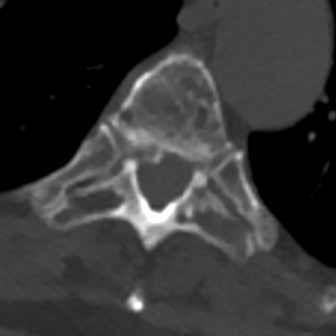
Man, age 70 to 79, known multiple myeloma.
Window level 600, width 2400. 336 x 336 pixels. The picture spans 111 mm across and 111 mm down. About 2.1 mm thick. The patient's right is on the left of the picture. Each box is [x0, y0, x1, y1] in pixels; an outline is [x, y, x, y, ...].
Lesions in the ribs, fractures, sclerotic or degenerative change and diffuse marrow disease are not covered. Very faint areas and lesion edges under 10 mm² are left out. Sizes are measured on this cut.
Axial CT slice, enlarged on the vertebra, 40 keV virtual monoenergetic image; low-dose technique without contrast.
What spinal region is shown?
The slice lies in the thoracic spine.
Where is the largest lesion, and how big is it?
12 by 5 mm osteolytic lesion, in 2 parts (size of the first), outline [190, 76, 199, 87, 212, 92, 210, 101, 197, 98, 190, 89, 184, 86, 184, 79] and [195, 108, 206, 128].
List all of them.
- 5 by 3 mm osteolytic lesion, at [121, 111, 132, 122].
- 12 by 5 mm osteolytic lesion, in 2 parts (size of the first), outline [190, 76, 199, 87, 212, 92, 210, 101, 197, 98, 190, 89, 184, 86, 184, 79] and [195, 108, 206, 128].